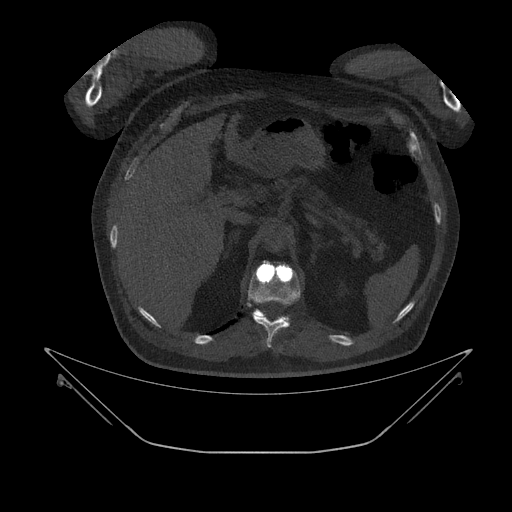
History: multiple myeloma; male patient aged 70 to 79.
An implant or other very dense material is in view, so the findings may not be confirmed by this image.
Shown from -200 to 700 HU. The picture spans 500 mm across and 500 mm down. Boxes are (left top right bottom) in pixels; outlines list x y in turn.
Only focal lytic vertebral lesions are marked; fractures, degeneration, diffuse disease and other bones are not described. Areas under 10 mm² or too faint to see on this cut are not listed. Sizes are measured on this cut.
Axial CT slice of the trunk, monoenergetic 120 keV image; non-contrast, dual-layer spectral CT.
The slice lies in the thoracic spine.
Levels in the slice: T11 and T12.
Findings:
No focal lytic lesion is marked on this image.